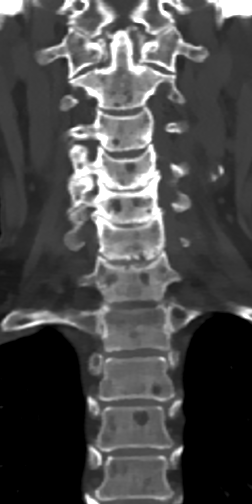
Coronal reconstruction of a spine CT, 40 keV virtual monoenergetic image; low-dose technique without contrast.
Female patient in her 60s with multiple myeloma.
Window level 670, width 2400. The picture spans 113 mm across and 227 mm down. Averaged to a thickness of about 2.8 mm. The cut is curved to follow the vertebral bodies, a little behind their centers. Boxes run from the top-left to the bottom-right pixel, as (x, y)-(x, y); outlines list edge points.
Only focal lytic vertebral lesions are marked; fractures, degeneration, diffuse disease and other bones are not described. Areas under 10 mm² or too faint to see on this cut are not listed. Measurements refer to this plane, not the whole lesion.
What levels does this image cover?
Levels shown: C1 to T4.
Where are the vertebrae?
C1: (37, 26)-(207, 76)
C2: (60, 30)-(184, 110)
C3: (65, 108)-(186, 151)
C4: (69, 145)-(186, 188)
C5: (68, 175)-(190, 222)
C6: (64, 211)-(189, 260)
C7: (79, 251)-(179, 302)
T1: (100, 305)-(171, 351)
T2: (98, 357)-(173, 401)
T3: (97, 407)-(171, 451)
T4: (95, 457)-(173, 500)
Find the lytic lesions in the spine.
- Focal osteolytic lesion, 4 x 4 mm, at (125, 164)-(134, 172).
- Focal osteolytic lesion, 6 x 5 mm, at (111, 200)-(121, 212).
- Focal osteolytic lesion, 6 x 3 mm, at (97, 264)-(105, 275).
- Focal osteolytic lesion, 5 x 4 mm, at (107, 275)-(116, 283).
- Focal osteolytic lesion, 6 x 4 mm, at (140, 274)-(148, 284).
- Focal osteolytic lesion, 5 x 4 mm, at (152, 384)-(161, 394).
- Focal osteolytic lesion, 8 x 6 mm, at (133, 411)-(148, 424).